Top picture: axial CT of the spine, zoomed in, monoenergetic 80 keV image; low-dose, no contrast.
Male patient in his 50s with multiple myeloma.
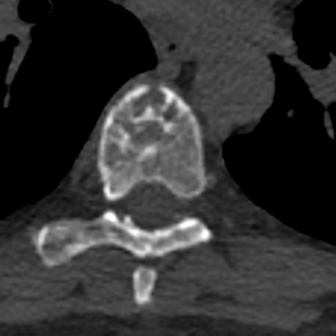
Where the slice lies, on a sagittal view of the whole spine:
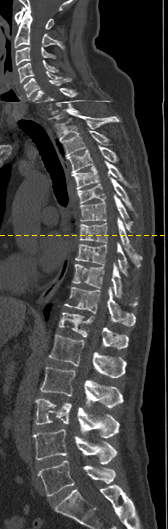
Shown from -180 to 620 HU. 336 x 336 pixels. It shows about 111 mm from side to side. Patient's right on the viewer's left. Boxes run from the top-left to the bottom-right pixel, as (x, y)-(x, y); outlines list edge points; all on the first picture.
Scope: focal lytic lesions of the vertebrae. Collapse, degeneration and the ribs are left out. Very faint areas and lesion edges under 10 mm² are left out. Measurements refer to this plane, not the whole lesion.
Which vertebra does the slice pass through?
The slice cuts parts of T7 and T8.
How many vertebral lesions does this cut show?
Three lytic lesions.
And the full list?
- Lytic lesion, 0.8 x 0.4 cm, at (107, 144)-(118, 166).
- Lytic lesion, 2.0 x 0.8 cm, seen as 2 separate areas, of which the first was measured, outline (123, 118) (132, 124) (135, 132) (140, 132) (147, 123) (157, 123) (162, 127) (164, 135) (172, 135) (174, 138) (167, 143) (161, 140) (135, 143) (130, 133) (117, 121) and outline (152, 85) (156, 86) (162, 95) (162, 100) (156, 104) (146, 105) (144, 110) (135, 116) (134, 100) (147, 93).
- Lytic lesion, 0.6 x 0.3 cm, at (163, 106)-(177, 119).